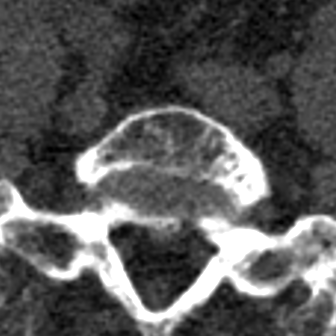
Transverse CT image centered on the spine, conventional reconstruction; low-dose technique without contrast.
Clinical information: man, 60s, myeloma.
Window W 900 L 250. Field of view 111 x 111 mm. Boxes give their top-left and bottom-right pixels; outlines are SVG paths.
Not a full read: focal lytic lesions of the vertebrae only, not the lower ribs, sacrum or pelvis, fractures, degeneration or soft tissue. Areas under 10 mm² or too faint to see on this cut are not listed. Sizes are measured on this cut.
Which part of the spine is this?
The slice lies in the lumbar spine.
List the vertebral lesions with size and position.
- Osteolytic lesion, 16 mm, seen as 3 separate areas, of which the first was measured, outline M159 114H185L199 124L201 131L192 140H181L154 119Z, x1=203 y1=147 x2=220 y2=161 and x1=129 y1=123 x2=143 y2=137.